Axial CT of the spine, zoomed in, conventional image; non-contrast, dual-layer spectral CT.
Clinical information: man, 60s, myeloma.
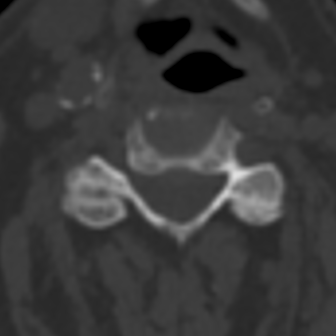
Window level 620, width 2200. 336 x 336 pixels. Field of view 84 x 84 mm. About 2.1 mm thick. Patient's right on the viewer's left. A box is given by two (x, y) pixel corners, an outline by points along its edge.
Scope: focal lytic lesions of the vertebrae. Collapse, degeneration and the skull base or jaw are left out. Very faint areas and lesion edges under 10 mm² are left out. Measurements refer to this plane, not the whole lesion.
Region: cervical spine.
Vertebra: (68, 120)-(282, 240).
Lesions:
No focal lytic lesion is marked on this image.